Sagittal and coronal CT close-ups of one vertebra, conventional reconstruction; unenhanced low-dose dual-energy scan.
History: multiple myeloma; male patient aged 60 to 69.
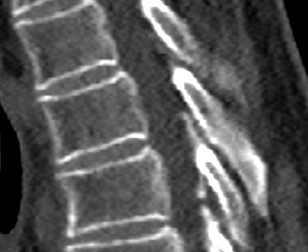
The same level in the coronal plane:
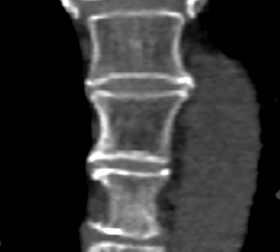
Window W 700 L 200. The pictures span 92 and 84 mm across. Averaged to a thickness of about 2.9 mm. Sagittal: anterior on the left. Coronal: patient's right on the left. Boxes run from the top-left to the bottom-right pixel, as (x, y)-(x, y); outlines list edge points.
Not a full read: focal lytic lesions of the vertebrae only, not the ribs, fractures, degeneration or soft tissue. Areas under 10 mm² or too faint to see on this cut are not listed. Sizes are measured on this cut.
Thoracic spine.
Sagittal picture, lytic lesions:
8 by 4 mm focal lytic lesion, at (39, 54)-(54, 78).
6 by 4 mm focal lytic lesion, at (63, 130)-(79, 151).
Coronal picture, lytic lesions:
14 by 7 mm focal lytic lesion, at (117, 129)-(161, 151); mean about 20 HU.
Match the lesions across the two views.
Sagittal (63, 130)-(79, 151) matches coronal (117, 129)-(161, 151); AP 5 mm, transverse 13 mm, craniocaudal 7 mm.